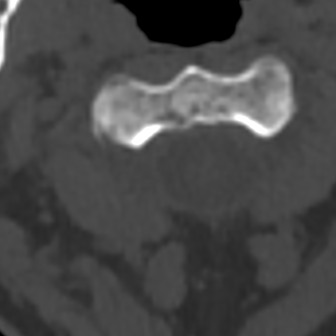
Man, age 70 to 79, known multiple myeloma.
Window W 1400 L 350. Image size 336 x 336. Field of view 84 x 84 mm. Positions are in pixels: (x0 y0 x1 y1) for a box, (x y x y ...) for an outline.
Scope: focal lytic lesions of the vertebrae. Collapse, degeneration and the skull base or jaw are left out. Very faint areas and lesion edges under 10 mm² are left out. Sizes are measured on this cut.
Spine CT, axial close-up, standard (polyenergetic) image; low-dose technique without contrast.
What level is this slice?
This is C2.
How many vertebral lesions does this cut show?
No lytic lesion was outlined on this cut.